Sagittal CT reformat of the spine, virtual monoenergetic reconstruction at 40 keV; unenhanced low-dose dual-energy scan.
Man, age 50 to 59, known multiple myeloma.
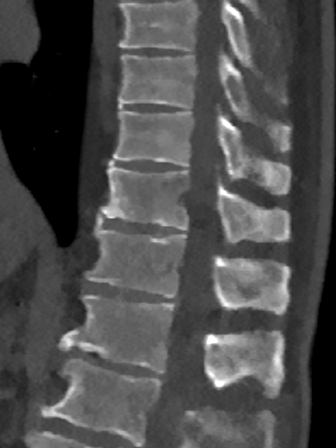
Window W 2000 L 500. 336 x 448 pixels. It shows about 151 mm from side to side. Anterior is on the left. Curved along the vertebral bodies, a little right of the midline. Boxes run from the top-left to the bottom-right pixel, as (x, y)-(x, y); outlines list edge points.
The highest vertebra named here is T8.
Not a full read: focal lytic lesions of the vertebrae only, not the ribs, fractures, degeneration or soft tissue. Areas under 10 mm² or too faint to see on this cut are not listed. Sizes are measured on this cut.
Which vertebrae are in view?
Vertebrae in view: T8 to L3.
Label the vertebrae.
T8: (120, 0)-(286, 102); T9: (117, 56)-(290, 150); T10: (113, 112)-(290, 193); T11: (100, 163)-(288, 242); T12: (85, 215)-(290, 313); L1: (61, 296)-(284, 395); L2: (41, 359)-(273, 447); L3: (27, 432)-(89, 447)
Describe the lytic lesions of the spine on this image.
Lytic lesion, partly visible, at (248, 431)-(264, 447).